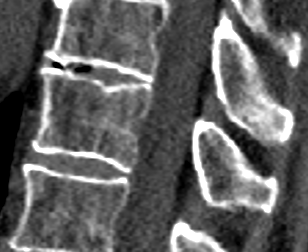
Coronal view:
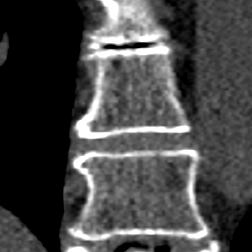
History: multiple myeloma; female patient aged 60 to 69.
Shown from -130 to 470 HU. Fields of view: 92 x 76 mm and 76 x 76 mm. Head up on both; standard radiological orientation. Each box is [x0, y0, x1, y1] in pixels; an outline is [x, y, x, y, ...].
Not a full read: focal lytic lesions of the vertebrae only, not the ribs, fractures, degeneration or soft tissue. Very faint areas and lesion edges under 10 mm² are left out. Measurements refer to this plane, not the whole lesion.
Sagittal and coronal CT close-ups of one vertebra, standard (polyenergetic) image; non-contrast, dual-layer spectral CT.
Region: thoracic spine.
The pictures are centered on T10. Neighbors in view: T8, T9 and T11.
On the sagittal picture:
Focal lytic lesion, 1.3 x 0.7 cm, at [55, 89, 78, 131]; attenuation near 10 HU.
Focal lytic lesion, 1.0 x 0.4 cm, at [33, 183, 57, 211].
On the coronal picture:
- Focal lytic lesion, 1.1 x 0.3 cm, at [114, 75, 125, 111].
- Focal lytic lesion, 0.9 x 0.5 cm, at [163, 162, 179, 191].
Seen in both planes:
The lesion at [55, 89, 78, 131] (sagittal) is the one at [114, 75, 125, 111] (coronal): 7 mm front to back, 3 mm side to side, 13 mm tall.